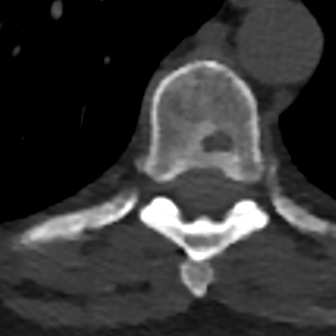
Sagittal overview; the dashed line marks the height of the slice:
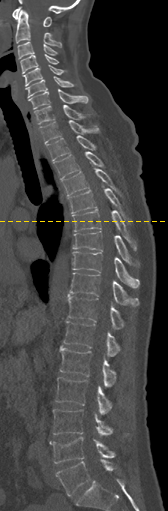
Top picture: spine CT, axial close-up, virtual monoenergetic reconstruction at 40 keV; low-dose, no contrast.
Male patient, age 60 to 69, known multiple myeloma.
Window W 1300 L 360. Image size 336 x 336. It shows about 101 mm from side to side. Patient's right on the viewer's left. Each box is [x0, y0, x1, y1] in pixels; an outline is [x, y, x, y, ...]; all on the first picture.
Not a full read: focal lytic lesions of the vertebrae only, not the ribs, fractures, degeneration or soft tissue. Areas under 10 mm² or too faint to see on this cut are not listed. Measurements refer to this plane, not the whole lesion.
Levels in the slice: T6, T7 and T8.
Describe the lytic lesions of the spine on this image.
10 x 6 mm osteolytic lesion, at [204, 130, 234, 151].
Summary: one osteolytic lesion.